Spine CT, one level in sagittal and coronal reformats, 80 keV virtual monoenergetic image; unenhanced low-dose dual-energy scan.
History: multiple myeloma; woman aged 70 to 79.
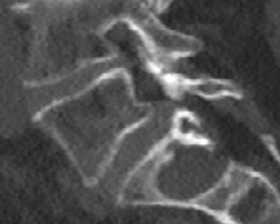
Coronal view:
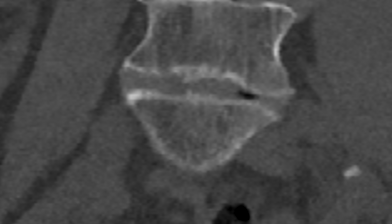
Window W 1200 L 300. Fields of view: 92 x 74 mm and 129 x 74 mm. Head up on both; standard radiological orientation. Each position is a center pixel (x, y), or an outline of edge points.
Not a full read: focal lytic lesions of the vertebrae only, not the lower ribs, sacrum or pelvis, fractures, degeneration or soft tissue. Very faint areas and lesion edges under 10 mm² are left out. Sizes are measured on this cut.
The pictures show the lumbar spine.
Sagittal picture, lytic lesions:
| Label | Size on this cut | Position |
|---|---|---|
| focal lytic lesion | 8 by 5 mm | center (97, 45) |
| focal lytic lesion | 7 by 3 mm | center (70, 125) |
| focal lytic lesion | 6 by 3 mm | center (98, 101) |
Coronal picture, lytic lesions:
| Label | Size on this cut | Position |
|---|---|---|
| focal lytic lesion | 10 by 5 mm | center (184, 19) |